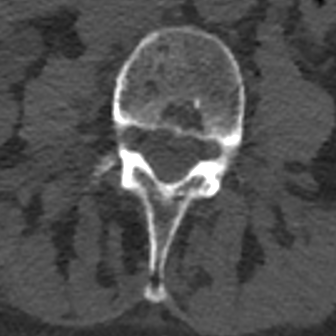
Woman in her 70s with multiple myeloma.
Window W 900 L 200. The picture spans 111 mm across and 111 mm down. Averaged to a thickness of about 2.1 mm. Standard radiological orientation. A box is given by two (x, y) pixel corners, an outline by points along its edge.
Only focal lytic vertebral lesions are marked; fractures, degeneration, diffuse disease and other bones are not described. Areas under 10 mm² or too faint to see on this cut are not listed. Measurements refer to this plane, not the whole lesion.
Spine CT, axial close-up, 80 keV virtual monoenergetic image; unenhanced low-dose dual-energy scan.
Lumbar spine.
Recorded lesions:
- Focal osteolytic lesion, 5 x 4 mm, at (149, 273)-(160, 287).
- Focal osteolytic lesion, 15 x 9 mm, at (162, 101)-(203, 130).